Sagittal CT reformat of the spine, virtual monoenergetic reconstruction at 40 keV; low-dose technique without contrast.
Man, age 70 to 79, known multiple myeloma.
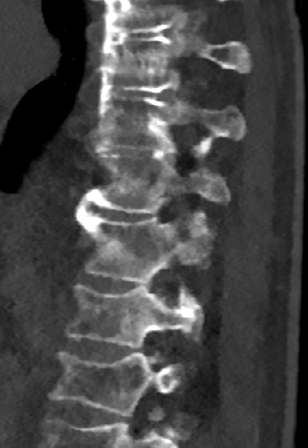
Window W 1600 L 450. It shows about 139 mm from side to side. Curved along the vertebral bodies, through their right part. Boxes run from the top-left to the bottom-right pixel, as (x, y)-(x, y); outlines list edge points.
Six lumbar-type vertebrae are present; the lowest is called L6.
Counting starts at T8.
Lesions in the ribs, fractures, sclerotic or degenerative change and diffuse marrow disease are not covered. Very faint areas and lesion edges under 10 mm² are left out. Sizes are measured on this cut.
Levels shown: T8 to L3.
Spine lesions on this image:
5 by 5 mm osteolytic lesion, at (122, 101)-(132, 111). 6 by 3 mm osteolytic lesion, at (149, 173)-(156, 184). 6 by 4 mm osteolytic lesion, at (79, 322)-(90, 330). Osteolytic lesion, 10 by 5 mm, at (95, 368)-(110, 386). 9 by 6 mm osteolytic lesion, at (129, 366)-(143, 386).
Total: five osteolytic lesions.